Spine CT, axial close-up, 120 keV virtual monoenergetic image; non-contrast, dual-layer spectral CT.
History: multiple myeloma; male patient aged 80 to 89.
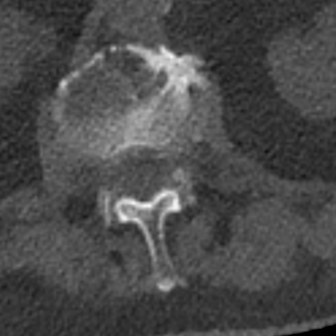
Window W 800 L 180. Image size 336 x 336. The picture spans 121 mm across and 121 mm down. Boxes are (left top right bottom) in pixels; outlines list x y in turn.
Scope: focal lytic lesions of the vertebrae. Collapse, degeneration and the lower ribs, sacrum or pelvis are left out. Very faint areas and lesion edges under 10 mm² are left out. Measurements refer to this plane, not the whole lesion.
The slice lies in the lumbar spine.
Vertebra: (54 44 204 222).
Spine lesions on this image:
14 x 7 mm lytic lesion, at (105 53 142 73).
Summary: one lytic lesion.